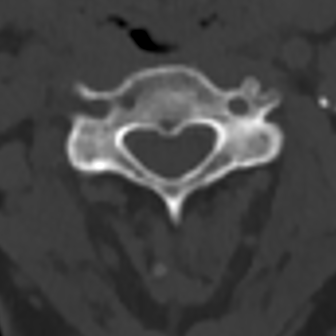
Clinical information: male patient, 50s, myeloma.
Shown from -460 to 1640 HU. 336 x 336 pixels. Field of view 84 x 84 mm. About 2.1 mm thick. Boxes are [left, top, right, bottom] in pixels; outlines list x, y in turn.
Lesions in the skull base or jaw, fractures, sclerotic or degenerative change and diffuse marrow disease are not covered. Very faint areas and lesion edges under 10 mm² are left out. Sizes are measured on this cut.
Transverse CT image centered on the spine, virtual monoenergetic reconstruction at 40 keV; low-dose technique without contrast.
Region: cervical spine.
Level: C3.
Findings:
No lytic lesion was outlined on this cut.